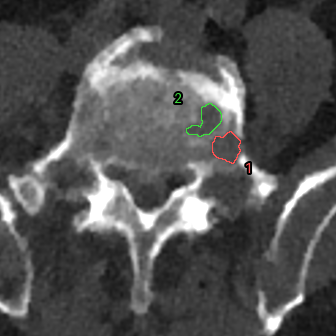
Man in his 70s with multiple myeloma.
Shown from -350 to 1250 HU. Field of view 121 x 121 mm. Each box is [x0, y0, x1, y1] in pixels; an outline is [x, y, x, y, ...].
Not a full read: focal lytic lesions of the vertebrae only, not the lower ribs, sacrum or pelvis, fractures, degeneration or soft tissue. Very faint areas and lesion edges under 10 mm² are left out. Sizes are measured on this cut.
Spine CT, axial close-up, 40 keV virtual monoenergetic image; unenhanced low-dose dual-energy scan.
The slice lies in the lumbar spine.
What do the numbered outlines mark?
1. 11 x 10 mm focal osteolytic lesion, at [213, 132, 239, 162].
2. Focal osteolytic lesion, 14 x 8 mm, outline [209, 104, 219, 112, 219, 122, 208, 133, 200, 135, 189, 133, 187, 129, 192, 126, 201, 127, 203, 123, 202, 108].